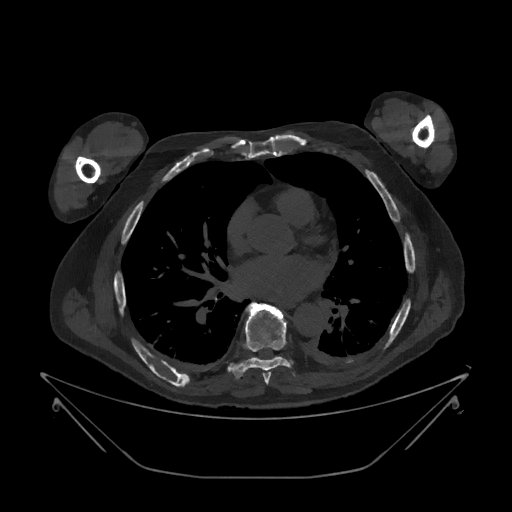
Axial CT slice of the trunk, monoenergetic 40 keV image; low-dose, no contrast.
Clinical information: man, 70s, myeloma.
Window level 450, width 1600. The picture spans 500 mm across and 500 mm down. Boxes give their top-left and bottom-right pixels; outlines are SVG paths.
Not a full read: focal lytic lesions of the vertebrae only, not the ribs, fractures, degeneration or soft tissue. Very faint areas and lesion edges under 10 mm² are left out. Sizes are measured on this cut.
Thoracic spine.
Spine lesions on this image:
12 mm lytic lesion, in 2 parts (size of the first), x1=270 y1=329 x2=280 y2=340 and x1=263 y1=314 x2=276 y2=322.
In all, one lytic lesion on this image.